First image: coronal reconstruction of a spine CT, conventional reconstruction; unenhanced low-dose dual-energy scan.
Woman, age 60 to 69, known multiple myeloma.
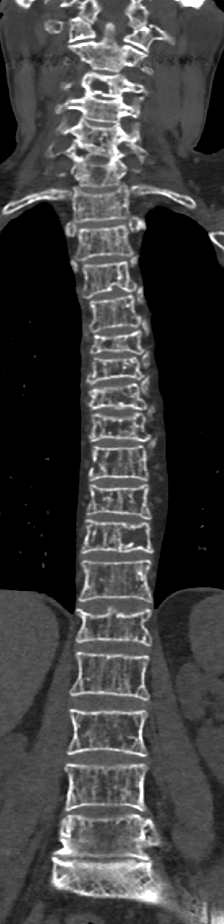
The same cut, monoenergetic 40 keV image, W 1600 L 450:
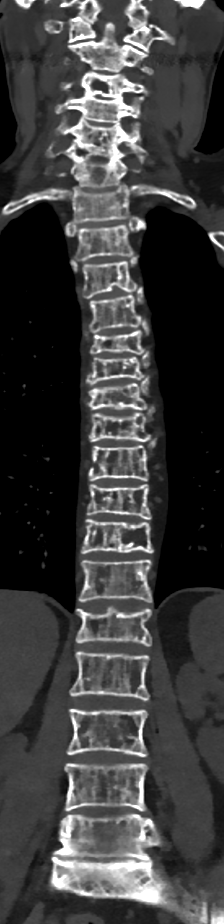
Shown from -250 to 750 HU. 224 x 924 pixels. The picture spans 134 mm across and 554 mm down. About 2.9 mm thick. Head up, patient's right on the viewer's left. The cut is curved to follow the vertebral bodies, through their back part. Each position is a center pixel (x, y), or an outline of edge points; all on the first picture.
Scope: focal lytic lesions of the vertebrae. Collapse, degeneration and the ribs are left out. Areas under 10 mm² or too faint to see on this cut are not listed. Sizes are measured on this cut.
Vertebrae in view: C1 to L5.
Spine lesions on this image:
Osteolytic lesion, 12 mm, at center (99, 86); mean about -10 HU.
Osteolytic lesion, 6 mm, at center (99, 110).
Osteolytic lesion, 8 mm, seen as 2 separate areas, of which the first was measured, center (97, 139) and center (106, 140).
Osteolytic lesion, 8 mm, at center (81, 151).
Osteolytic lesion, 11 mm, at center (97, 175); mean about 40 HU.
Osteolytic lesion, 9 mm, at center (94, 245).
Osteolytic lesion, 12 mm, seen as 2 separate areas, of which the first was measured, center (106, 275) and center (89, 281).
Osteolytic lesion, 14 mm, at center (126, 315).
Osteolytic lesion, 7 mm, at center (107, 343).
Osteolytic lesion, 8 mm, at center (130, 343).
Osteolytic lesion, 14 mm, seen as 2 separate areas, of which the first was measured, center (122, 369) and center (100, 369); mean about 0 HU.
Osteolytic lesion, 19 mm, at center (120, 396); mean about 30 HU.
Osteolytic lesion, 16 mm, at center (117, 427); mean about -30 HU.
Osteolytic lesion, 5 mm, at center (138, 420).
Osteolytic lesion, 6 mm, at center (141, 433).
Osteolytic lesion, 19 mm, seen as 2 separate areas, of which the first was measured, outline (99, 451) (102, 451) (104, 453) (101, 455) (103, 458) (106, 458) (110, 454) (110, 451) (117, 451) (117, 456) (115, 459) (116, 462) (114, 463) (115, 466) (110, 474) (108, 473) (109, 463) (104, 459) (98, 463) (98, 471) (94, 472) (93, 464) (97, 460) and center (136, 468); mean about -20 HU.
Osteolytic lesion, 16 mm, seen as 3 separate areas, of which the first was measured, center (132, 500), center (100, 497) and center (115, 495); mean about -10 HU.
Osteolytic lesion, 18 mm, seen as 2 separate areas, of which the first was measured, center (133, 536) and center (96, 537); mean about -10 HU.
Osteolytic lesion, 18 mm, seen as 2 separate areas, of which the first was measured, center (102, 580) and center (135, 584); mean about 0 HU.
Osteolytic lesion, 12 mm, at center (97, 626); mean about -30 HU.
Osteolytic lesion, 20 mm, seen as 4 separate areas, of which the first was measured, center (133, 676), center (107, 673), center (85, 667) and center (96, 661); mean about -20 HU.
Osteolytic lesion, 22 mm, seen as 2 separate areas, of which the first was measured, center (124, 731) and center (84, 731); mean about -10 HU.
Osteolytic lesion, 16 mm, seen as 3 separate areas, of which the first was measured, center (105, 788), center (133, 784) and center (77, 773); mean about -20 HU.
Osteolytic lesion, 14 mm, at center (103, 831); mean about 10 HU.